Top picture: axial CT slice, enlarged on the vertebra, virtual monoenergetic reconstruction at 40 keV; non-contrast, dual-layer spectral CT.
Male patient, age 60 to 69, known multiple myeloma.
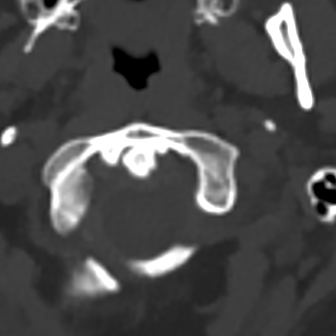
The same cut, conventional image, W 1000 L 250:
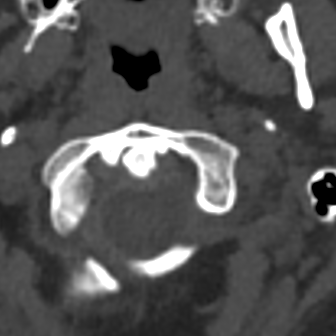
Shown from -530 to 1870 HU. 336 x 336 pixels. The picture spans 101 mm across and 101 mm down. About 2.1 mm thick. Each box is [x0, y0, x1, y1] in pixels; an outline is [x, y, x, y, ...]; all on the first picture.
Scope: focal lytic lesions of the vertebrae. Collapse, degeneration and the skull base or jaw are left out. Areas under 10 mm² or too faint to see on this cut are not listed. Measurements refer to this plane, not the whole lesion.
The slice cuts parts of C1 and C2.
Vertebra: [44, 124, 238, 276].
Lesions:
No lytic lesion is recorded on this cut.